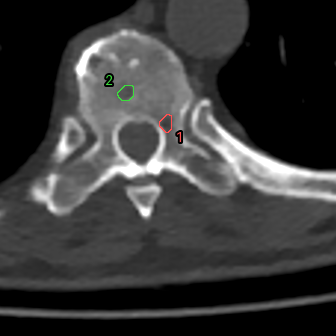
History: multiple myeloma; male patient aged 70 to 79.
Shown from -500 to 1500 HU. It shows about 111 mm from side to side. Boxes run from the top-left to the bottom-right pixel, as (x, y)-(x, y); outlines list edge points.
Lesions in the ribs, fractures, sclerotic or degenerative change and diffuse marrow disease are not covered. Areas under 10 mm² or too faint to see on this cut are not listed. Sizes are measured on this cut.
Axial CT slice, enlarged on the vertebra, 40 keV virtual monoenergetic image; unenhanced low-dose dual-energy scan.
Region: thoracic spine.
The slice cuts parts of T7 and T8.
Vertebra: (41, 29)-(236, 215).
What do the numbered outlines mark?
1. Focal osteolytic lesion, 5 x 3 mm, at (160, 115)-(170, 131).
2. Focal osteolytic lesion, 5 x 4 mm, at (118, 86)-(132, 99).